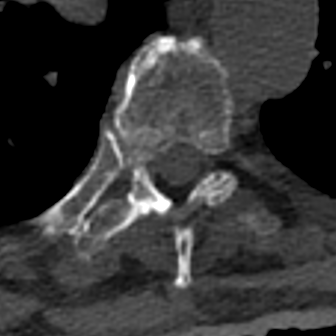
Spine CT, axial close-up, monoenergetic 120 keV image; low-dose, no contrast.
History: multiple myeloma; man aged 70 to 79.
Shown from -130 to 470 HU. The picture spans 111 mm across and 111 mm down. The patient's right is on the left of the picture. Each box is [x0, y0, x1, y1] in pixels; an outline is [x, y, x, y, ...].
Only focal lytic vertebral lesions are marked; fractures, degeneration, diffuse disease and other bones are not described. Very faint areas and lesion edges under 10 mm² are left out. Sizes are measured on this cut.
Thoracic spine.
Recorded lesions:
No focal lytic lesion is marked on this image.